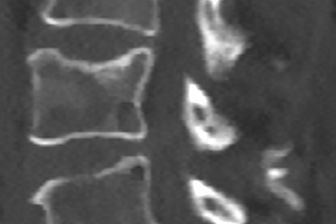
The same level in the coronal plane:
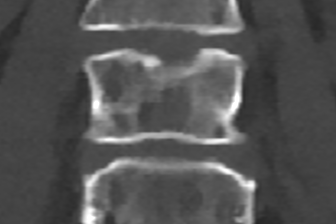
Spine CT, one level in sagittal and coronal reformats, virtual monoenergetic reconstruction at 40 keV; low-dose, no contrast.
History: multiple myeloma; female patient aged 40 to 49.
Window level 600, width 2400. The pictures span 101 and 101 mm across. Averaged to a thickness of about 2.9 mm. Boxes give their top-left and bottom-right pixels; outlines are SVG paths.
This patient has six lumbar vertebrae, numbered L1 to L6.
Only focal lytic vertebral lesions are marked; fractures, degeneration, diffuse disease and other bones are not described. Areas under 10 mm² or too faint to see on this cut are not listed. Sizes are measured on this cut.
Region: lumbar spine.
The pictures are centered on L4. Also in view: L3 and L5.
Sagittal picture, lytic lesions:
Osteolytic lesion, 8 mm, at x1=118 y1=102 x2=133 y2=125.
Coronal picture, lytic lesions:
Osteolytic lesion, 5 mm, at x1=212 y1=7 x2=224 y2=23.
Osteolytic lesion, 7 mm, at x1=104 y1=78 x2=120 y2=101.
Osteolytic lesion, 6 mm, at x1=114 y1=114 x2=127 y2=134.
Osteolytic lesion, 7 mm, at x1=138 y1=102 x2=153 y2=125.
Osteolytic lesion, 8 mm, at x1=109 y1=181 x2=125 y2=205.
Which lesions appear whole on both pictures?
Sagittal x1=118 y1=102 x2=133 y2=125 matches coronal x1=138 y1=102 x2=153 y2=125; AP 5 mm, transverse 5 mm, craniocaudal 7 mm.